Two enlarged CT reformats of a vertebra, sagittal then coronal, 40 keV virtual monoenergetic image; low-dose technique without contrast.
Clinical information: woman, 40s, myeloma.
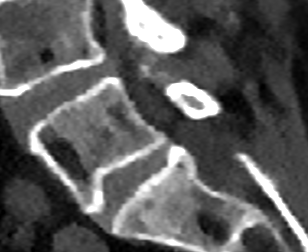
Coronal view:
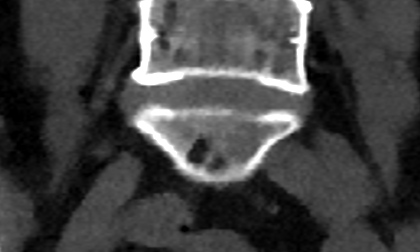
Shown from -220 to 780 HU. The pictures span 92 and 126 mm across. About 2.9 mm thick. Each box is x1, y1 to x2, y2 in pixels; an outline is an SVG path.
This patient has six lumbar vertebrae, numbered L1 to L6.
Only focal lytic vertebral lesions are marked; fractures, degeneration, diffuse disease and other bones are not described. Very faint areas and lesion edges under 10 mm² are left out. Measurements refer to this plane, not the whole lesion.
Lumbar spine.
Centered on L6. Neighbors in view: L5.
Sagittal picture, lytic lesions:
Osteolytic lesion, 5 x 4 mm, at x1=40 y1=48 x2=53 y2=62. Osteolytic lesion, 18 x 7 mm, outline M55 136L65 138L75 148L79 161L88 174L84 180L73 178L44 147L41 137L49 140Z. 10 x 5 mm osteolytic lesion, outline M116 104L123 106L121 111L134 127L133 130H122L118 126V120L106 111L109 106Z.
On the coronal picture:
Osteolytic lesion, partly visible, seen as 2 separate areas, x1=163 y1=0 x2=176 y2=24 and x1=160 y1=27 x2=169 y2=48. 9 x 5 mm osteolytic lesion, seen as 2 separate areas, of which the first was measured, x1=186 y1=139 x2=210 y2=164 and x1=211 y1=155 x2=224 y2=168.